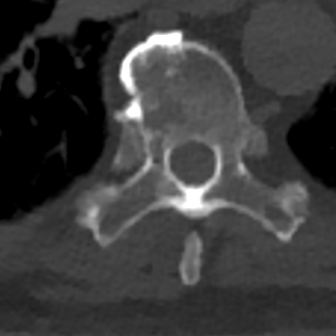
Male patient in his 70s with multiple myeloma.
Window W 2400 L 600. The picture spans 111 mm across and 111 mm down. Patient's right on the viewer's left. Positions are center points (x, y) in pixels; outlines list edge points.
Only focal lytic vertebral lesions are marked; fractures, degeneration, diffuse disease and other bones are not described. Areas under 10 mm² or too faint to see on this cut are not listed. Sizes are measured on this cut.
Axial CT slice, enlarged on the vertebra, virtual monoenergetic reconstruction at 40 keV; unenhanced low-dose dual-energy scan.
Thoracic spine.
Levels in the slice: T7 and T8.
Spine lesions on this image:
| Label | Size on this cut | Position |
|---|---|---|
| osteolytic lesion | 14 x 9 mm | seen as 2 separate areas, of which the first was measured, center (163, 114) and center (156, 151) |
| osteolytic lesion | 13 x 8 mm | center (202, 65) |